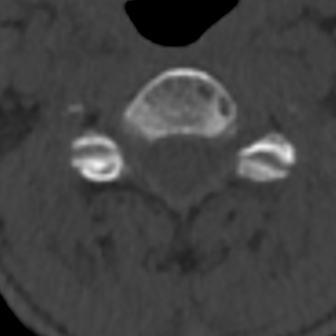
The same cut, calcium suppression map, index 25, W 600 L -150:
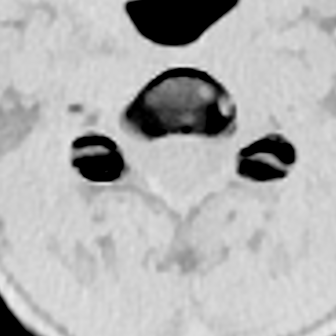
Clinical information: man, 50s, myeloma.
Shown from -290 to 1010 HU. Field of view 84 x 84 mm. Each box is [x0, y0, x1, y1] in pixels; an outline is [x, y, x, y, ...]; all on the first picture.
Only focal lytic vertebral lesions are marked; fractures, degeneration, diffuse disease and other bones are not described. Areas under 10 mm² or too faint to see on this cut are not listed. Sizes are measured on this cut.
Top picture: axial CT slice, enlarged on the vertebra, conventional image; unenhanced low-dose dual-energy scan.
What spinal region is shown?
Region: cervical spine.
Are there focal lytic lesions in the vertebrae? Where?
No focal lytic lesion is marked on this image.